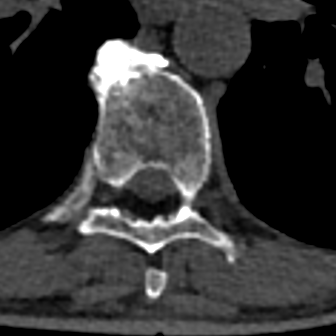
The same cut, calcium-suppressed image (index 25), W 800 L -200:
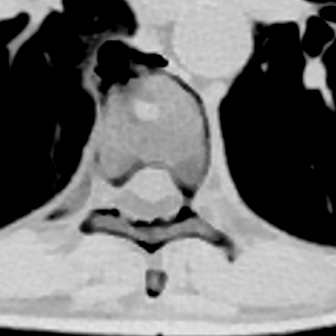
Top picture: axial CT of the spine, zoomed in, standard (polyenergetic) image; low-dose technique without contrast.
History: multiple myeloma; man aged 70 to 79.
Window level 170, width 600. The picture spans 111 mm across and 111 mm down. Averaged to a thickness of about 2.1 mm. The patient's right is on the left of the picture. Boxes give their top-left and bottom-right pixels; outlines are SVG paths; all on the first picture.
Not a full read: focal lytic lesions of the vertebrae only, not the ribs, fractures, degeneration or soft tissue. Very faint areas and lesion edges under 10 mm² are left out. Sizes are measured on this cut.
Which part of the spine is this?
The slice lies in the thoracic spine.
The vertebra's cross-section is at x1=80 y1=41 x2=233 y2=257.
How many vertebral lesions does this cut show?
One osteolytic lesion.
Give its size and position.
Osteolytic lesion, 9 x 5 mm, at x1=134 y1=101 x2=156 y2=117.